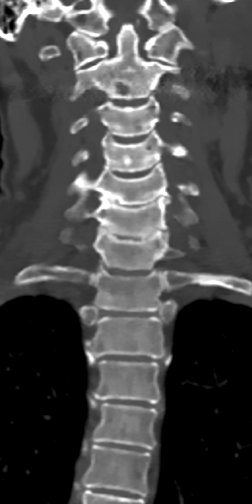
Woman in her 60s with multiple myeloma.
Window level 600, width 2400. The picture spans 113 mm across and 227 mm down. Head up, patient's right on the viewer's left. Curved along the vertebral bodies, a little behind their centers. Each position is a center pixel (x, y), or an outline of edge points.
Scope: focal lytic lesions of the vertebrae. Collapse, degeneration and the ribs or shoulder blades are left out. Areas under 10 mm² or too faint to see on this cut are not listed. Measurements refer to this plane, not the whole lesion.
Spine CT, coronal reformat, 40 keV virtual monoenergetic image; unenhanced low-dose dual-energy scan.
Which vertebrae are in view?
Vertebrae in view: C1 to T6.
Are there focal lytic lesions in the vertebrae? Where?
- Focal lytic lesion, 6 mm, at center (122, 88).